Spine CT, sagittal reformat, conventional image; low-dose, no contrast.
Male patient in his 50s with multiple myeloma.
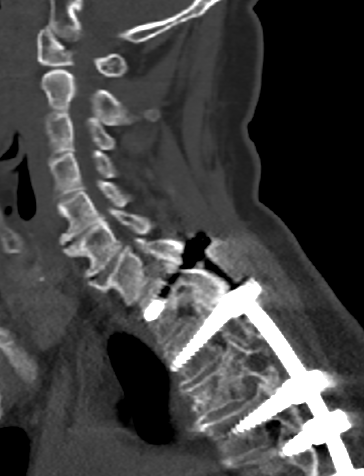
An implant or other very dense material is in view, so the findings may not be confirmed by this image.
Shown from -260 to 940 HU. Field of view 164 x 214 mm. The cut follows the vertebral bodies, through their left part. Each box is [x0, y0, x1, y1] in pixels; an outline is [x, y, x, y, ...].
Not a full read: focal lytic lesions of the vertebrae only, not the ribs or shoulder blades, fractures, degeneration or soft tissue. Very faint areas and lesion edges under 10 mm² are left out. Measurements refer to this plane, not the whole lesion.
The image shows C1 to T5.
Vertebrae:
C1: [37, 27, 126, 76]
C2: [40, 70, 156, 124]
C3: [46, 113, 113, 153]
C4: [49, 151, 114, 194]
C5: [57, 182, 127, 244]
C6: [64, 209, 152, 276]
C7: [90, 239, 182, 304]
T1: [142, 265, 227, 342]
T2: [166, 300, 250, 384]
T3: [186, 342, 277, 422]
T4: [201, 393, 304, 462]
T5: [227, 431, 319, 475]
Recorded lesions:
| Label | Size on this cut | Position |
|---|---|---|
| focal lytic lesion | 0.4 x 0.3 cm | [70, 209, 78, 217] |
| focal lytic lesion | 0.7 x 0.4 cm | [88, 233, 100, 244] |
| focal lytic lesion | 0.6 x 0.3 cm | [211, 380, 217, 392] |